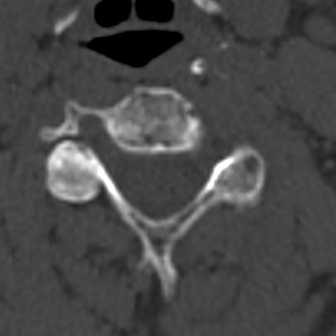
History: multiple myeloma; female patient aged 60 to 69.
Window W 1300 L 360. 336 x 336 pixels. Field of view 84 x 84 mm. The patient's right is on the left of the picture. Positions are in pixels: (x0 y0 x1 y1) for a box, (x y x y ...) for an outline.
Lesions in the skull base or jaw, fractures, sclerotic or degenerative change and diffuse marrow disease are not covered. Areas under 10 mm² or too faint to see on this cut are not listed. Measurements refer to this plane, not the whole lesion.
Axial CT of the spine, zoomed in, conventional reconstruction; low-dose technique without contrast.
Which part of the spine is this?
Region: cervical spine.
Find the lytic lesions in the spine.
No lytic lesion was outlined on this cut.